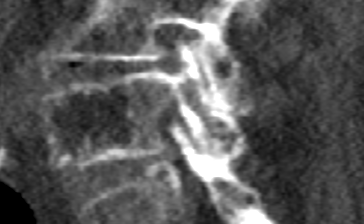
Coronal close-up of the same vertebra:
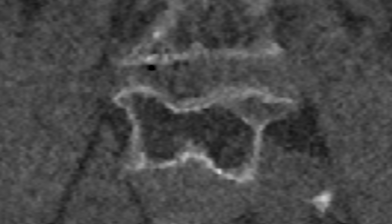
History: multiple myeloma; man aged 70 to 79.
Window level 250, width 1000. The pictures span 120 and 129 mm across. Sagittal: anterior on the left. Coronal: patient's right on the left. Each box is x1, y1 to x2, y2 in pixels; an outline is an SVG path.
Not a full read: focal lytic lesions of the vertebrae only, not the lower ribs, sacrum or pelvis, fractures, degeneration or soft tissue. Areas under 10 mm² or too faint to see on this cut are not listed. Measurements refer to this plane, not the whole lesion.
Spine CT, one level in sagittal and coronal reformats, conventional reconstruction; unenhanced low-dose dual-energy scan.
The pictures show the lumbar spine.
Centered on L5. Also in view: L4.
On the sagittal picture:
11 x 9 mm focal osteolytic lesion, seen as 3 separate areas, of which the first was measured, outline M117 17L130 32L140 20L142 37L138 39L131 34L122 45H119V38L116 34Z, x1=91 y1=32 x2=104 y2=50 and x1=125 y1=7 x2=136 y2=17. Focal osteolytic lesion, partly visible, at x1=170 y1=0 x2=201 y2=12. 27 x 20 mm focal osteolytic lesion, outline M114 86L127 98L124 110L127 141L96 146L84 136L76 155H72L60 142L57 127L51 120L54 111L65 108L69 95L108 94Z.
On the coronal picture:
Focal osteolytic lesion, 12 x 7 mm, at x1=171 y1=14 x2=192 y2=49. 42 x 22 mm focal osteolytic lesion, outline M134 95L154 98L175 113L222 107L250 127V149L240 164L224 168L202 143L189 139L172 158L154 162L144 149V129L135 114Z.
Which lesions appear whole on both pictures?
Sagittal x1=51 y1=86 x2=127 y2=155 matches coronal x1=132 y1=95 x2=253 y2=168; AP 25 mm, transverse 40 mm, craniocaudal 24 mm.